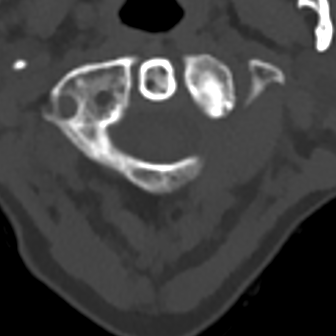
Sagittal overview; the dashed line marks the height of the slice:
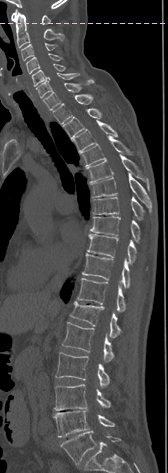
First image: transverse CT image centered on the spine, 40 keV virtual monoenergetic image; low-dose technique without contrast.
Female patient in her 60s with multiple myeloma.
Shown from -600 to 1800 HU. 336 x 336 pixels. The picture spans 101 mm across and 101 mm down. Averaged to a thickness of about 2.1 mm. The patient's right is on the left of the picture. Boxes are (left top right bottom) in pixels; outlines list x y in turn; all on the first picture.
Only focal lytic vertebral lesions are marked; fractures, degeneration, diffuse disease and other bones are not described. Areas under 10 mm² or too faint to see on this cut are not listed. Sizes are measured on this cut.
The slice cuts parts of C1 and C2.
C1 lies at (45 55 284 191).
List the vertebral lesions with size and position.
No lytic lesion was outlined on this cut.